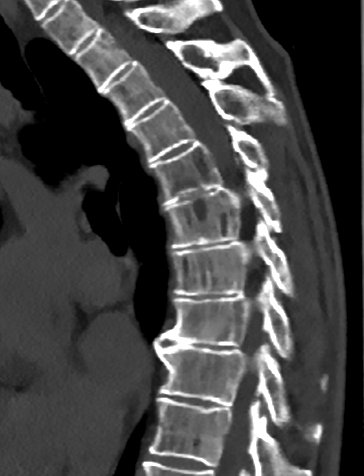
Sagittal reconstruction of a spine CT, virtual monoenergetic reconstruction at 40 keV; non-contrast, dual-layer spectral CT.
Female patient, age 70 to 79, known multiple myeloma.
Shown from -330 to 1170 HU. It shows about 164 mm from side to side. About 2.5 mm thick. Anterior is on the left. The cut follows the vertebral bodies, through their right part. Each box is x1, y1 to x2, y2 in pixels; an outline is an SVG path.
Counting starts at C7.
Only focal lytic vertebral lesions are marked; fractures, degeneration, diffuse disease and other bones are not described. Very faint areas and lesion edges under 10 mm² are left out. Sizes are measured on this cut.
Levels shown: C7 to T11.
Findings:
Osteolytic lesion, 16 by 7 mm, outline M188 49H195L200 56L215 61L216 68L198 66L186 60L184 58V51Z.
Osteolytic lesion, 8 by 5 mm, at x1=151 y1=138 x2=166 y2=153.
Osteolytic lesion, 11 by 5 mm, at x1=173 y1=179 x2=196 y2=191.
Osteolytic lesion, 14 by 5 mm, at x1=193 y1=149 x2=208 y2=179.
Osteolytic lesion, 10 by 6 mm, at x1=193 y1=198 x2=206 y2=220.
Osteolytic lesion, 10 by 3 mm, at x1=221 y1=213 x2=227 y2=234.
Osteolytic lesion, 8 by 3 mm, at x1=182 y1=259 x2=188 y2=277.
Osteolytic lesion, 9 by 6 mm, at x1=159 y1=436 x2=174 y2=450.